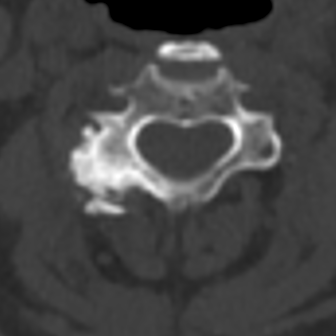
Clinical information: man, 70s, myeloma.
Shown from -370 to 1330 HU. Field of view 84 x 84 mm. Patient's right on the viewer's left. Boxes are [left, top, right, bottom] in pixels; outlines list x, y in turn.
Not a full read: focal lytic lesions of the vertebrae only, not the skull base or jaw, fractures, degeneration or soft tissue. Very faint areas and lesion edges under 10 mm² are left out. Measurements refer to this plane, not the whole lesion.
Spine CT, axial close-up, standard (polyenergetic) image; low-dose technique without contrast.
Region: cervical spine.
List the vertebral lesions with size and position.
No lytic lesion was outlined on this cut.